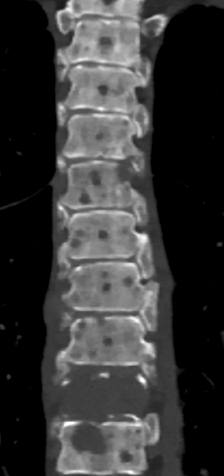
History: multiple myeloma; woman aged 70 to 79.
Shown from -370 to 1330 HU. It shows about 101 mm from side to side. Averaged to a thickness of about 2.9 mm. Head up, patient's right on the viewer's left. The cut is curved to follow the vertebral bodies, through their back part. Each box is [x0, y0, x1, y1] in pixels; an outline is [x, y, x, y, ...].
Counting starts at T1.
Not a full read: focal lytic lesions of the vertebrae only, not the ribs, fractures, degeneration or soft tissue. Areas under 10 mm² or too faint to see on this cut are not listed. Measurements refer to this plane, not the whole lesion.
Coronal CT reformat of the spine, virtual monoenergetic reconstruction at 40 keV; unenhanced low-dose dual-energy scan.
Levels shown: T1 to T10.
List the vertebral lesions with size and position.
- 6 x 5 mm focal lytic lesion, at [79, 190, 89, 203].
- 8 x 5 mm focal lytic lesion, at [90, 170, 100, 185].
- 7 x 6 mm focal lytic lesion, at [116, 166, 128, 179].
- 4 x 4 mm focal lytic lesion, at [71, 238, 79, 247].
- 38 x 18 mm focal lytic lesion, outline [73, 373, 90, 373, 92, 378, 135, 373, 135, 378, 143, 389, 143, 393, 135, 402, 143, 412, 141, 414, 130, 412, 129, 402, 121, 398, 101, 396, 78, 400, 69, 396, 68, 376].
- 17 x 13 mm focal lytic lesion, at [70, 424, 104, 453].
- 6 x 5 mm focal lytic lesion, at [120, 451, 132, 461].